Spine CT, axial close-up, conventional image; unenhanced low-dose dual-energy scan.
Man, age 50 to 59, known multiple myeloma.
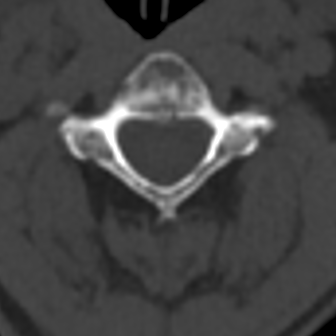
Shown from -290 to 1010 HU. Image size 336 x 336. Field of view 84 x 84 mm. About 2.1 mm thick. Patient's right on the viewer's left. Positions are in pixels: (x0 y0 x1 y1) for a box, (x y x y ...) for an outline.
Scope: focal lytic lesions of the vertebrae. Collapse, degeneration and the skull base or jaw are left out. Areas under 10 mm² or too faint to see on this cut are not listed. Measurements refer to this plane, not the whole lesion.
Cervical spine.
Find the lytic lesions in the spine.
- 1.2 x 0.6 cm lytic lesion, at (141 61 183 87); attenuation near 80 HU.